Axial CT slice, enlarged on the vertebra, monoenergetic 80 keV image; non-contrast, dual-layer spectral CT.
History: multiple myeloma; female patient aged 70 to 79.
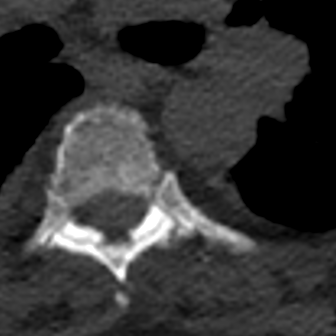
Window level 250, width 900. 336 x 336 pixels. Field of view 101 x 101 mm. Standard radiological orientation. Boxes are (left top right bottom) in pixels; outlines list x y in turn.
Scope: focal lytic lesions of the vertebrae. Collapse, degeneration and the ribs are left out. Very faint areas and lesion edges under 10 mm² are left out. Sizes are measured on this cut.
Thoracic spine.
The vertebra's cross-section is at (49 105 173 279).
Lesions:
5 mm focal osteolytic lesion, at (77 122 92 134).
Summary: one focal osteolytic lesion.